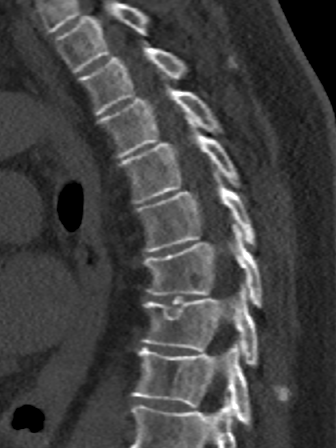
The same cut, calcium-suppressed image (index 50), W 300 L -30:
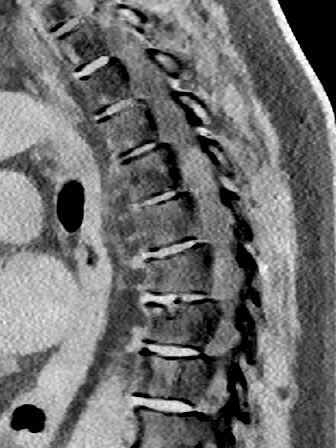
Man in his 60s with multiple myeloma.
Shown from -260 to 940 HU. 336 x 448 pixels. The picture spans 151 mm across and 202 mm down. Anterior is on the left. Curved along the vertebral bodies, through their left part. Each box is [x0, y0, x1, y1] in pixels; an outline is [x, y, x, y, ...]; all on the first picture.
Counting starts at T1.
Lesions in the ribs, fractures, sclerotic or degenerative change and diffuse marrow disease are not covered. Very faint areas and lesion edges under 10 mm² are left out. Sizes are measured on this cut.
Top picture: spine CT, sagittal reformat, standard (polyenergetic) image; non-contrast, dual-layer spectral CT.
Levels shown: T1 to T10.
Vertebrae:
T1: [36, 0, 78, 32]; T2: [55, 0, 147, 72]; T3: [78, 44, 187, 113]; T4: [99, 83, 219, 156]; T5: [120, 120, 241, 203]; T6: [138, 176, 254, 251]; T7: [144, 224, 262, 307]; T8: [144, 290, 286, 399]; T9: [132, 346, 249, 423]; T10: [130, 404, 236, 447]
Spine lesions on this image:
Osteolytic lesion, 1.0 x 0.4 cm, at [64, 44, 78, 62]. Osteolytic lesion, 0.6 x 0.5 cm, at [190, 274, 200, 287]. 1.2 x 0.5 cm osteolytic lesion, at [166, 361, 176, 386].
In all, three osteolytic lesions on this image. The largest measures 1.2 x 0.5 cm.